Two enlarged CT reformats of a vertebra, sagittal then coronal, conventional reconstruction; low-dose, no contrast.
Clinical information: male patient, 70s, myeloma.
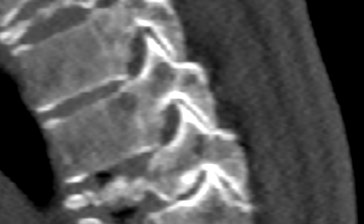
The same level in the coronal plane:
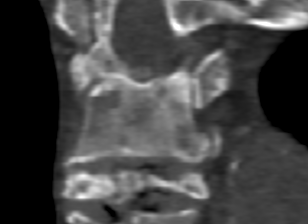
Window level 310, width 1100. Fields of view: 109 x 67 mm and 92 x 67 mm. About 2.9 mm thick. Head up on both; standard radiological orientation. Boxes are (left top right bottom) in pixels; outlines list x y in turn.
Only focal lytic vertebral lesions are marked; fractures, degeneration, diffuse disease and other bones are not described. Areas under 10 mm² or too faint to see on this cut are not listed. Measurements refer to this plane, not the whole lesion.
Region: thoracic spine.
Centered on T8. Neighbors in view: T5, T6, T7, T9 and T10.
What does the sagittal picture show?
[{"label": "lytic lesion", "size": "7 x 4 mm", "location": "(43 67 58 85)"},
{"label": "lytic lesion", "size": "7 x 6 mm", "location": "(66 142 84 163)"},
{"label": "lytic lesion", "size": "9 x 6 mm", "location": "outline (124 92 133 95 136 101 133 110 110 110 109 103)"}]
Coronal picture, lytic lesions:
[{"label": "lytic lesion", "size": "10 x 6 mm", "location": "outline (112 90 120 92 120 104 106 113 96 113 90 103 92 98 104 96)"}]
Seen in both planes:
The lesion at (108 92 136 112) (sagittal) is the one at (90 90 120 113) (coronal): 8 mm front to back, 9 mm side to side, 7 mm tall.